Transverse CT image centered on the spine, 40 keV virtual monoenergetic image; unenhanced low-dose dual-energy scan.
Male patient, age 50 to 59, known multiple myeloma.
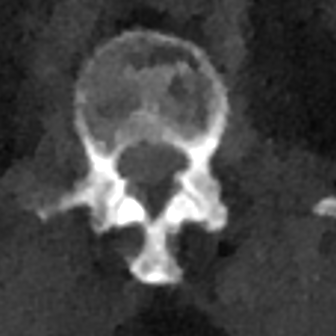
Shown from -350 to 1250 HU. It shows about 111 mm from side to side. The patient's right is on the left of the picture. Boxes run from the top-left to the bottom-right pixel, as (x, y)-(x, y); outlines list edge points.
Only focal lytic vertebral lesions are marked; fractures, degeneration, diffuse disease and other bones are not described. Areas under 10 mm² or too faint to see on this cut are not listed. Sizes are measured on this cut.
The slice lies in the thoracic and lumbar spine.
Lesions:
Lytic lesion, 25 mm, at (125, 47)-(199, 69).
Lytic lesion, 9 mm, at (168, 76)-(188, 102).